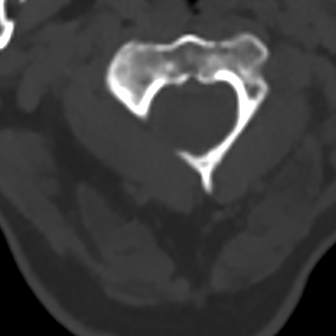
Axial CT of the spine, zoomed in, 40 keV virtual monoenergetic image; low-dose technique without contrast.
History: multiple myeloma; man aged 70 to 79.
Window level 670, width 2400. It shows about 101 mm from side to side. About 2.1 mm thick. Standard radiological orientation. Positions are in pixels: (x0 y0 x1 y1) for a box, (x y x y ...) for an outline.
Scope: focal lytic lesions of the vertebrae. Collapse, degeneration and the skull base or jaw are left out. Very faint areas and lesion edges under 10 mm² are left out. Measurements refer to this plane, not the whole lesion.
This is C2.
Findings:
[{"label": "lytic lesion", "size": "11 x 6 mm", "location": "outline (180 45 197 45 201 51 196 53 189 48 185 52 184 66 180 57 166 55)"}]